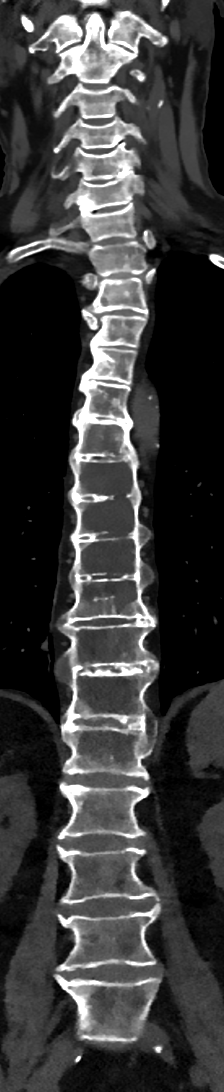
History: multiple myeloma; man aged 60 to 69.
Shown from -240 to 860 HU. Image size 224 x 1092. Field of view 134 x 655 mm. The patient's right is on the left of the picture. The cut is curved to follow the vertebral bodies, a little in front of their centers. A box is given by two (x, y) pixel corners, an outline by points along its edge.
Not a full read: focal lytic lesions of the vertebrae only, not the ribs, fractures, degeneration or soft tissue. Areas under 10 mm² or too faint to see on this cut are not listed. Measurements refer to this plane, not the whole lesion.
Coronal CT reformat of the spine, virtual monoenergetic reconstruction at 40 keV; unenhanced low-dose dual-energy scan.
Levels shown: C1 to L5.
Lesions:
| Label | Size on this cut | Position |
|---|---|---|
| focal lytic lesion | 10 by 6 mm | (117, 363)-(127, 378) |
| focal lytic lesion | 17 by 8 mm | (98, 385)-(125, 399) |
| focal lytic lesion | 49 by 33 mm | outline (122, 461) (132, 472) (132, 487) (126, 495) (134, 511) (132, 530) (117, 535) (107, 530) (89, 531) (81, 524) (83, 512) (90, 503) (111, 500) (113, 495) (89, 492) (81, 485) (79, 475) (87, 463) |
| focal lytic lesion | 35 by 21 mm | outline (118, 539) (131, 539) (134, 543) (133, 572) (107, 574) (102, 571) (84, 570) (81, 565) (81, 552) (87, 546) (95, 542) |
| focal lytic lesion | 35 by 20 mm | outline (123, 580) (135, 582) (137, 597) (126, 603) (119, 613) (115, 610) (115, 594) (106, 595) (103, 588) (100, 591) (101, 595) (95, 596) (90, 603) (86, 599) (81, 601) (81, 594) (86, 584) |
| focal lytic lesion | 43 by 21 mm | outline (122, 627) (142, 629) (135, 636) (132, 649) (135, 652) (135, 659) (78, 661) (77, 632) (83, 629) |
| focal lytic lesion | 40 by 23 mm | outline (79, 676) (125, 677) (131, 682) (132, 690) (132, 680) (138, 678) (137, 694) (132, 692) (130, 694) (130, 699) (136, 708) (128, 714) (122, 710) (120, 713) (106, 710) (101, 712) (99, 709) (94, 712) (83, 698) (80, 700) (78, 697) |
| focal lytic lesion | 37 by 22 mm | outline (84, 731) (113, 731) (136, 735) (137, 739) (132, 745) (132, 761) (128, 762) (126, 767) (120, 761) (117, 763) (109, 749) (109, 765) (107, 766) (97, 761) (96, 753) (94, 760) (91, 760) (90, 755) (85, 753) (83, 761) (83, 756) (78, 752) (78, 743) (79, 735) |
| focal lytic lesion | 6 by 3 mm | (115, 881)-(123, 885) |